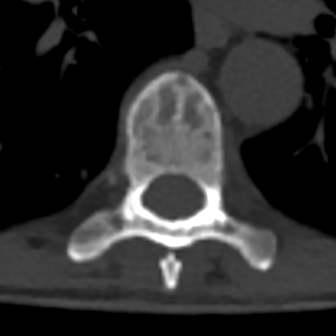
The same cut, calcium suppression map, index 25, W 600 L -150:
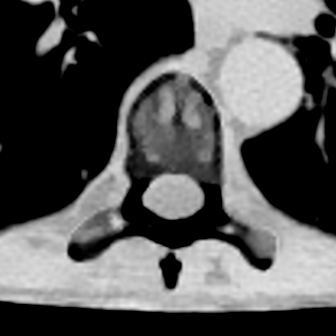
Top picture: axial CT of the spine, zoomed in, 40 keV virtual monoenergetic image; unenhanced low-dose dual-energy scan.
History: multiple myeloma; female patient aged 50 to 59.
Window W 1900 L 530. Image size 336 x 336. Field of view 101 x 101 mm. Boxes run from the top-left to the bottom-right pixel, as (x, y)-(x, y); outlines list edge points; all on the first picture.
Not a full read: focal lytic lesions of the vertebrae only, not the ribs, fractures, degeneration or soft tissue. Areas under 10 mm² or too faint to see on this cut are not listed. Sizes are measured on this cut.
Thoracic spine.
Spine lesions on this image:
- Focal lytic lesion, 10 x 5 mm, at (159, 88)-(174, 121).
- Focal lytic lesion, 10 x 5 mm, at (185, 97)-(200, 128).